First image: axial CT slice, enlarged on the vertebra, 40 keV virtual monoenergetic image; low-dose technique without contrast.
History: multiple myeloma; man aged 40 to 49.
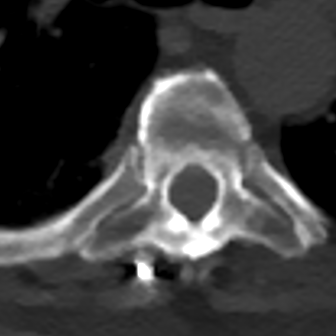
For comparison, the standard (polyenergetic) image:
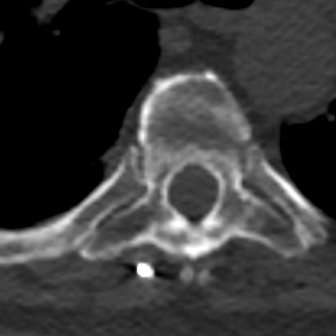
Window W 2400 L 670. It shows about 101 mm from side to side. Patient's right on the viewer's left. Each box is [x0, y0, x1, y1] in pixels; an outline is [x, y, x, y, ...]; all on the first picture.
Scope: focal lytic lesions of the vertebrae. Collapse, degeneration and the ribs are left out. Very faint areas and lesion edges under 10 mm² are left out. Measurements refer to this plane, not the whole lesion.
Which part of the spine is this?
Region: thoracic spine.
The slice cuts parts of T5 and T6.
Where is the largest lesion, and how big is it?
No lytic lesion is recorded on this cut.